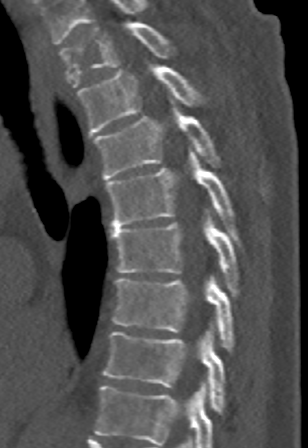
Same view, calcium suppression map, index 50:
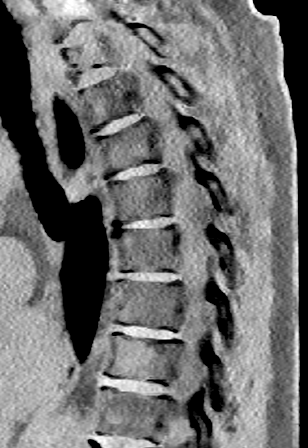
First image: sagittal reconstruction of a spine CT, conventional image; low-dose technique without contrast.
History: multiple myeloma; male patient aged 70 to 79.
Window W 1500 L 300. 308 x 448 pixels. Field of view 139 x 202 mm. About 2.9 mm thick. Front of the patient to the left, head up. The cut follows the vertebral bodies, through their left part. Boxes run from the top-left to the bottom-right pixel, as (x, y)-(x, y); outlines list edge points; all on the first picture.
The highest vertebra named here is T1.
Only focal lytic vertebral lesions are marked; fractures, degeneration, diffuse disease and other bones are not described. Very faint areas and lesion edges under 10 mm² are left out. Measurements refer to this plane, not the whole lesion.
The image shows T1 to T10.
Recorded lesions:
8 x 6 mm focal lytic lesion, at (48, 1)-(66, 14).
14 x 10 mm focal lytic lesion, outline (91, 42) (96, 44) (101, 61) (98, 63) (91, 63) (87, 68) (81, 68) (80, 61) (72, 56) (71, 53) (81, 53) (86, 45).